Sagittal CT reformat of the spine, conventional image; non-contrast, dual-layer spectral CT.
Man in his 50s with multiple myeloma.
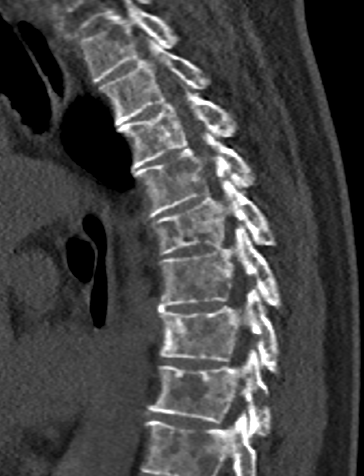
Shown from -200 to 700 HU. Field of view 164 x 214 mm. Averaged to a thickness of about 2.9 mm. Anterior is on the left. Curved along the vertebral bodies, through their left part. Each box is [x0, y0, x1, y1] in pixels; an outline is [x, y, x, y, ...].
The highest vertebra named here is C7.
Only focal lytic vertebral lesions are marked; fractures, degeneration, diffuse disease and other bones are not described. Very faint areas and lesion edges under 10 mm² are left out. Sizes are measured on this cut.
Levels shown: C7 to T10.
Lesions:
Focal lytic lesion, partly shown, in 3 parts, outline [34, 0, 73, 0, 71, 4, 64, 7, 60, 7, 54, 3, 51, 8, 44, 12, 48, 16, 48, 19, 53, 22, 52, 27, 56, 30, 58, 36, 63, 37, 67, 41, 74, 41, 80, 46, 84, 56, 83, 58, 86, 61, 89, 70, 87, 74, 84, 73, 83, 62, 77, 57, 77, 54, 65, 41, 60, 41, 53, 35, 53, 32, 49, 29, 46, 22, 31, 6, 31, 3], outline [95, 0, 103, 0, 100, 1, 102, 5, 98, 7, 102, 11, 97, 11, 88, 15, 72, 32, 69, 32, 64, 28, 66, 24, 64, 20, 66, 17, 64, 14, 71, 13, 81, 4, 96, 2, 97, 1] and outline [98, 17, 107, 19, 110, 27, 121, 27, 129, 42, 126, 45, 121, 46, 116, 40, 108, 40, 107, 30, 102, 28, 99, 28, 97, 32, 92, 35, 86, 35, 84, 29, 91, 21]. 1.4 x 0.9 cm focal lytic lesion, at [139, 129, 165, 149]. Focal lytic lesion, 1.5 x 0.6 cm, at [166, 161, 197, 174]. Focal lytic lesion, 0.8 x 0.5 cm, at [162, 222, 177, 236]. 1.2 x 0.3 cm focal lytic lesion, in 2 parts (size of the first), [183, 233, 208, 240] and [181, 217, 191, 227]. Focal lytic lesion, 1.0 x 0.7 cm, at [184, 282, 205, 299]. 0.7 x 0.5 cm focal lytic lesion, at [218, 282, 228, 295]. Focal lytic lesion, 1.7 x 1.3 cm, at [171, 374, 207, 404]. 0.9 x 0.6 cm focal lytic lesion, at [253, 389, 268, 408]. Focal lytic lesion, 1.1 x 0.5 cm, at [168, 431, 180, 453]. Partly shown focal lytic lesion, at [190, 430, 219, 475].
Total: eleven focal lytic lesions.